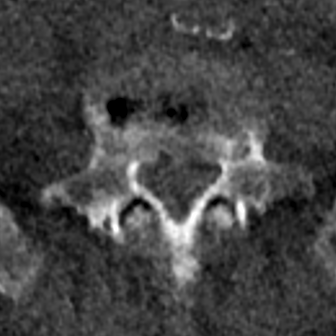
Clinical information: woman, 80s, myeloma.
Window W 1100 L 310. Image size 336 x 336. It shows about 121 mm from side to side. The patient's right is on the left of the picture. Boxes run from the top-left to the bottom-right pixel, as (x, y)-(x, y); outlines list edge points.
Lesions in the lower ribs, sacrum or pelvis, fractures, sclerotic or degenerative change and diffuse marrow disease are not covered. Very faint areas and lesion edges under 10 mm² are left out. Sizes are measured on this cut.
Axial CT slice, enlarged on the vertebra, conventional image; unenhanced low-dose dual-energy scan.
Region: lumbar spine.
Lesions:
- Focal osteolytic lesion, 0.9 x 0.7 cm, at (67, 181)-(92, 201).